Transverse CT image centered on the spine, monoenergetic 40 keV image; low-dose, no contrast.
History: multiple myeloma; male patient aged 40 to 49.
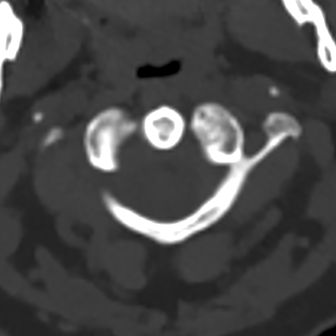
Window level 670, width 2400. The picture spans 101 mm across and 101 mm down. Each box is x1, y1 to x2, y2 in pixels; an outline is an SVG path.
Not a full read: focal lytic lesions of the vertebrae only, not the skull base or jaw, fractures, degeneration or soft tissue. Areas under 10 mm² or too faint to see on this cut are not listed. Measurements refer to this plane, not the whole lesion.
Levels in the slice: C1 and C2.
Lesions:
No lytic lesion is recorded on this cut.